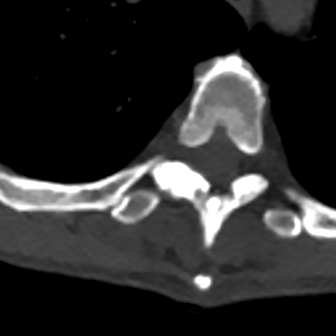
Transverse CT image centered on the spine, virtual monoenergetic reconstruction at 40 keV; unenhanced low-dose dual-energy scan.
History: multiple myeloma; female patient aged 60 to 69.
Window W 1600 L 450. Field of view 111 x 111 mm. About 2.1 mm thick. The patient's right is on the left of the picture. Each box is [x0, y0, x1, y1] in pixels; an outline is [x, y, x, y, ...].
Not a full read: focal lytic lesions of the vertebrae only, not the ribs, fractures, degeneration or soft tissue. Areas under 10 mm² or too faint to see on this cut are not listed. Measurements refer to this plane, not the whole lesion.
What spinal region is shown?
The slice lies in the thoracic spine.
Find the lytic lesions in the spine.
No lytic lesion was outlined on this cut.